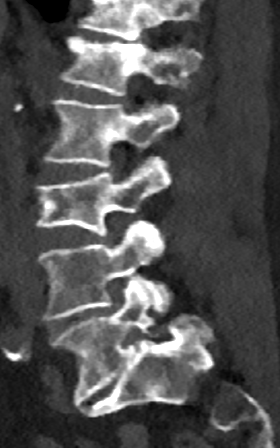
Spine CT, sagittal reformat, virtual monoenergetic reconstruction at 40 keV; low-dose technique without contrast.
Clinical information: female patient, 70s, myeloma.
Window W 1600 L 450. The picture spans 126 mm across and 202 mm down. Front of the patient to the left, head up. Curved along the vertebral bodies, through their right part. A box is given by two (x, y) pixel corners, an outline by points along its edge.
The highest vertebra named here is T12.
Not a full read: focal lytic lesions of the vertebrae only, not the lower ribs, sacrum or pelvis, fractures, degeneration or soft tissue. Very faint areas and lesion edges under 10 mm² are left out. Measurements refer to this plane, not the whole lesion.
Vertebrae in view: T12 to L5.
Levels:
T12: (82, 0)-(200, 39); L1: (61, 38)-(203, 95); L2: (45, 101)-(178, 166); L3: (37, 157)-(170, 234); L4: (39, 221)-(170, 320); L5: (52, 280)-(153, 403)
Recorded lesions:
11 mm lytic lesion, at (160, 65)-(182, 78). 14 mm lytic lesion, seen as 2 separate areas, of which the first was measured, (49, 189)-(68, 219) and (76, 189)-(97, 203). 18 mm lytic lesion, outline (144, 180) (147, 181) (147, 184) (143, 187) (143, 191) (135, 197) (134, 203) (129, 206) (115, 203) (116, 197) (121, 200) (129, 189) (135, 188) (136, 185). 8 mm lytic lesion, at (80, 269)-(91, 282). Lytic lesion, 10 mm, at (103, 347)-(118, 369).
Total: five lytic lesions. Largest: 18 mm.